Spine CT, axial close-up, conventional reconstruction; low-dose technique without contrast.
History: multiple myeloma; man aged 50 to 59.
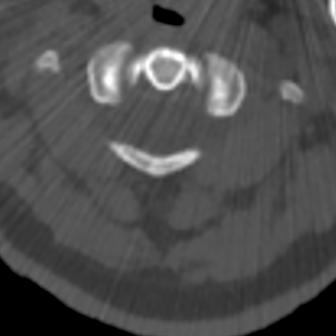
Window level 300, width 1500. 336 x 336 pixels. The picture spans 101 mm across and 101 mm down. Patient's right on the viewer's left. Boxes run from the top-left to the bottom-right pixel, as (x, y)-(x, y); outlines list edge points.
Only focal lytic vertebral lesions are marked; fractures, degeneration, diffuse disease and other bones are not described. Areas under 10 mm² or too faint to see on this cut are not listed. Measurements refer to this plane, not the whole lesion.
Levels in the slice: C1 and C2.
Vertebra: (35, 41)-(301, 173).
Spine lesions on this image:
No focal lytic lesion is marked on this image.